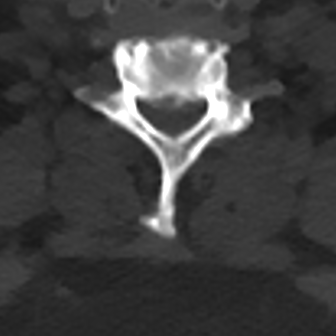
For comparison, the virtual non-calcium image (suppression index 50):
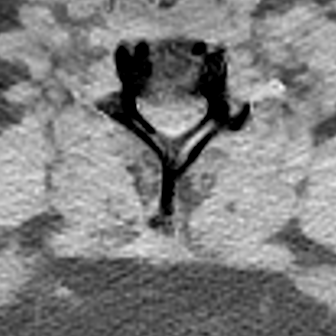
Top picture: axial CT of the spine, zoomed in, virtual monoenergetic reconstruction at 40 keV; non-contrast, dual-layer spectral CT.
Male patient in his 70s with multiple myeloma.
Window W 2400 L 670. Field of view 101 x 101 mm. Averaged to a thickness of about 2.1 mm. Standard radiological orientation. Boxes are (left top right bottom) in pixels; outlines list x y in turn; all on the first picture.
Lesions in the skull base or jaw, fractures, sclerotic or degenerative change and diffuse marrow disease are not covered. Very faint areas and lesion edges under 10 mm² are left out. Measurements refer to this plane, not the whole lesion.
Region: cervical spine.
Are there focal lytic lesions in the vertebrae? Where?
No focal lytic lesion is marked on this image.